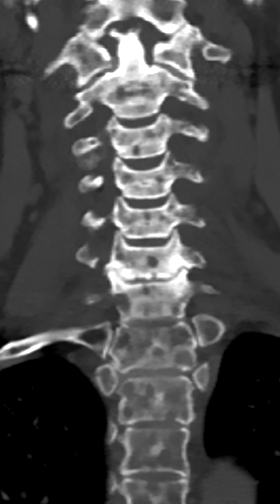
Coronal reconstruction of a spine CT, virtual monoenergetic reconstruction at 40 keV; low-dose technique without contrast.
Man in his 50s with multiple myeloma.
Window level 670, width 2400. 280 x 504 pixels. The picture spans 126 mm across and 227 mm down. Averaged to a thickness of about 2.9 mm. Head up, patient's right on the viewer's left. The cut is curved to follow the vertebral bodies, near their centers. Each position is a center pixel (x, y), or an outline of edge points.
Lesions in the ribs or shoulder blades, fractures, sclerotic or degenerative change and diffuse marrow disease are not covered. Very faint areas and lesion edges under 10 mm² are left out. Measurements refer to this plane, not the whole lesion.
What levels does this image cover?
The image shows C1 to T4.
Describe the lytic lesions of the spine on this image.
8 mm focal lytic lesion, at center (125, 93).
5 mm focal lytic lesion, at center (152, 261).
10 mm focal lytic lesion, at center (122, 303).
5 mm focal lytic lesion, at center (175, 308).
8 mm focal lytic lesion, at center (122, 340).
6 mm focal lytic lesion, at center (158, 352).
12 mm focal lytic lesion, in 2 parts (size of the first), center (180, 337) and center (183, 357).
17 mm focal lytic lesion, in 3 parts (size of the first), center (176, 403), outline (127, 382) (132, 383) (134, 386) (133, 391) (138, 394) (139, 397) (146, 394) (147, 387) (151, 386) (153, 393) (147, 399) (148, 406) (136, 405) (135, 397) (130, 400) (130, 403) (126, 403) (129, 400) (122, 387) (118, 385) and center (128, 411).
28 mm focal lytic lesion, outline (178, 431) (183, 437) (179, 451) (182, 467) (175, 468) (161, 464) (142, 464) (137, 467) (129, 467) (134, 448) (131, 445) (133, 437) (154, 436) (156, 443) (149, 447) (148, 456) (155, 457) (166, 448) (165, 443) (169, 435).
Partly shown focal lytic lesion, in 2 parts, center (171, 494) and center (141, 498).